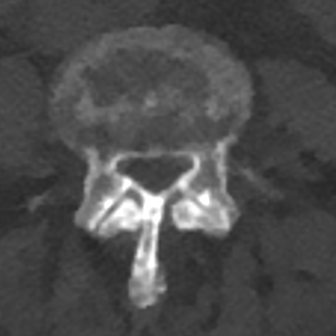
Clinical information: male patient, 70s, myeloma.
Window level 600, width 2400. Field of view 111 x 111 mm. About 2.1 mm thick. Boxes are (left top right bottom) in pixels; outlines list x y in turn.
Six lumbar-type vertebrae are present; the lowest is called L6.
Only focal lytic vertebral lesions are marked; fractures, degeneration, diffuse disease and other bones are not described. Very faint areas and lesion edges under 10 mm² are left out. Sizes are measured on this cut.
Axial CT slice, enlarged on the vertebra, 40 keV virtual monoenergetic image; low-dose, no contrast.
Region: lumbar spine.
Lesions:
13 mm osteolytic lesion, at (78 125 113 159). 7 mm osteolytic lesion, at (132 131 148 150).
In all, two osteolytic lesions on this image. The largest measures 13 mm.